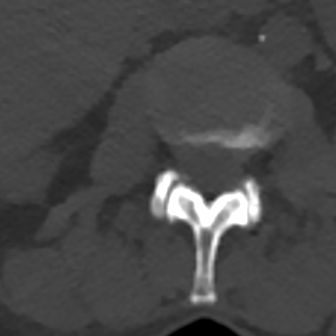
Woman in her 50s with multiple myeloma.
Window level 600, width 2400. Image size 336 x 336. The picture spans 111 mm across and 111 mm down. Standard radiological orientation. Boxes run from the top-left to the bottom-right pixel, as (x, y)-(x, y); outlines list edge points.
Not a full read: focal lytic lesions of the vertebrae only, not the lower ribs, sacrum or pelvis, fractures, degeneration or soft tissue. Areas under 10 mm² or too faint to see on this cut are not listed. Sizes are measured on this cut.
Axial CT slice, enlarged on the vertebra, 40 keV virtual monoenergetic image; non-contrast, dual-layer spectral CT.
Lumbar spine.
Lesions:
No lytic lesion was outlined on this cut.